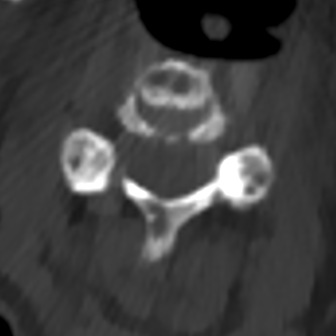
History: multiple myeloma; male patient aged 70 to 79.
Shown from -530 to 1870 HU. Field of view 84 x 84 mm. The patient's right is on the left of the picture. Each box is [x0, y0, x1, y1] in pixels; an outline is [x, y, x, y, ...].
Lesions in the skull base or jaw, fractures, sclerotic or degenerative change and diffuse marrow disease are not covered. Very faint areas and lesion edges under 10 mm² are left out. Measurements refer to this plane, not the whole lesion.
Axial CT of the spine, zoomed in, virtual monoenergetic reconstruction at 40 keV; low-dose, no contrast.
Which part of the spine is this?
The slice lies in the cervical spine.
The slice cuts parts of C2 and C3.
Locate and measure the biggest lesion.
5 mm lytic lesion, at [173, 75, 188, 92].